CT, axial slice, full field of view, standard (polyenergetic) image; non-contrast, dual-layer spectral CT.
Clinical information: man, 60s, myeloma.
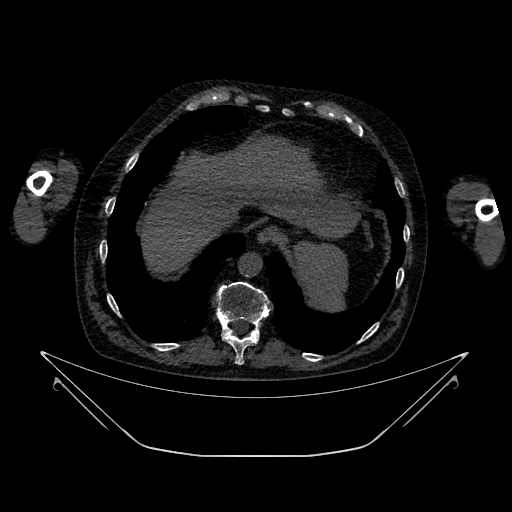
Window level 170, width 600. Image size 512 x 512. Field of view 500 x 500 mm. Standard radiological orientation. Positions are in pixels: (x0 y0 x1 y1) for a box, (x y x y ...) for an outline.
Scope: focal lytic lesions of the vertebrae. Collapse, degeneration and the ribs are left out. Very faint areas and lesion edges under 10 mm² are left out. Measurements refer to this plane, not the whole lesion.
Region: thoracic spine.
The vertebra's cross-section is at (217 282 269 343).
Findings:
Osteolytic lesion, 41 mm, outline (239 284 253 290 255 297 258 294 259 300 262 301 259 307 260 310 253 313 252 310 247 313 246 316 236 316 231 311 230 307 229 310 222 310 221 299 223 291).